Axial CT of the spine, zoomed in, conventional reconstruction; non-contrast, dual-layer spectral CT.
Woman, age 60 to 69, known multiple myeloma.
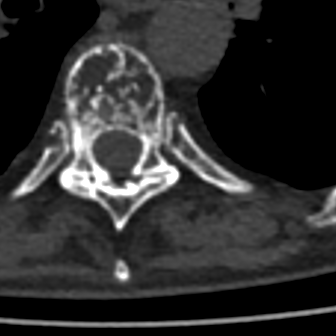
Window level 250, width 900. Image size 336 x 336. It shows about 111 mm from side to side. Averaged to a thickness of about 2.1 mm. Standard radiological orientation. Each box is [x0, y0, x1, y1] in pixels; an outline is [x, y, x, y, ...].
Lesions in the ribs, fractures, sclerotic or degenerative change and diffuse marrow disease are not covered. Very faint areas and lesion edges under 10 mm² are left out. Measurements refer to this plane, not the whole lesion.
Thoracic spine.
Vertebra: [63, 44, 174, 181].
Spine lesions on this image:
Lytic lesion, 28 mm, seen as 2 separate areas, of which the first was measured, outline [109, 53, 115, 54, 115, 60, 112, 69, 106, 74, 107, 80, 131, 77, 136, 73, 135, 67, 129, 69, 125, 65, 125, 55, 129, 53, 145, 66, 145, 72, 153, 80, 151, 95, 141, 105, 128, 95, 131, 90, 140, 89, 135, 82, 120, 88, 118, 98, 111, 96, 102, 85, 97, 85, 89, 98, 88, 108, 79, 116, 78, 107, 90, 91, 84, 86, 76, 93, 78, 84, 75, 78, 91, 56, 105, 56] and [99, 102, 112, 123].